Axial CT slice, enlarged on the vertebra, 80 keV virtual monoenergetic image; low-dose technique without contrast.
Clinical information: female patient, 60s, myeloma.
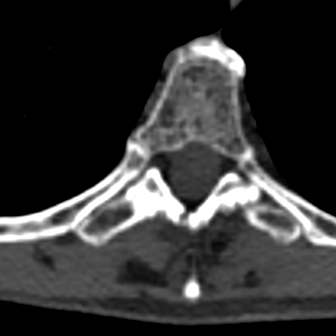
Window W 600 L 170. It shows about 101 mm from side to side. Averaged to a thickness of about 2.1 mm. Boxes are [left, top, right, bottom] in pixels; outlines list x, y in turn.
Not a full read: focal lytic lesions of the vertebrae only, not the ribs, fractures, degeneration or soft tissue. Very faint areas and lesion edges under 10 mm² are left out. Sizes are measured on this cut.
Thoracic spine.
Recorded lesions:
Focal lytic lesion, 12 x 5 mm, in 2 parts (size of the first), [160, 91, 178, 127] and [183, 66, 204, 80].
In all, one focal lytic lesion on this image.